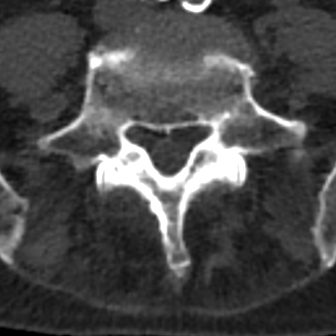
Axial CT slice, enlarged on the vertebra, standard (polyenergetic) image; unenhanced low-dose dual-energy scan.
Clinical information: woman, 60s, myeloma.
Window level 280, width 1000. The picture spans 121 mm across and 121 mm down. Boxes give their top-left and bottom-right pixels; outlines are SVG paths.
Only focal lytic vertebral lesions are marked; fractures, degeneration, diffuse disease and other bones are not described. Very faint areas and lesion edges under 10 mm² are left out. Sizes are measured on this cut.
Lumbar spine.
Findings:
- Osteolytic lesion, 0.6 x 0.5 cm, at x1=227 y1=81 x2=241 y2=94.